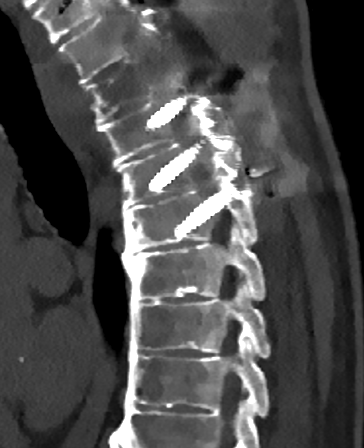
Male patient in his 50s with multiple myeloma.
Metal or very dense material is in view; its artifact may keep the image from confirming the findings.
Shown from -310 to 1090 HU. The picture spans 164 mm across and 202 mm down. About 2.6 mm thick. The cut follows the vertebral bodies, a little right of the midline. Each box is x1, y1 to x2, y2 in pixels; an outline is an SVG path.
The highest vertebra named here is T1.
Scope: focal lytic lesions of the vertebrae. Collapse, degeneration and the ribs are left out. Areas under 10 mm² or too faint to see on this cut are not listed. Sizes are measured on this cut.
Sagittal CT reformat of the spine, monoenergetic 40 keV image; non-contrast, dual-layer spectral CT.
Levels shown: T1 to T10.
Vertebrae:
T1: x1=33 y1=0 x2=93 y2=42
T2: x1=59 y1=10 x2=169 y2=82
T3: x1=87 y1=61 x2=152 y2=122
T4: x1=98 y1=97 x2=234 y2=164
T5: x1=118 y1=138 x2=246 y2=207
T6: x1=124 y1=186 x2=256 y2=261
T7: x1=124 y1=228 x2=264 y2=319
T8: x1=131 y1=287 x2=270 y2=357
T9: x1=126 y1=334 x2=268 y2=416
T10: x1=112 y1=401 x2=260 y2=447
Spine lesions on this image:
[{"label": "focal osteolytic lesion", "size": "11 x 9 mm", "location": "x1=143 y1=273 x2=164 y2=293"},
{"label": "focal osteolytic lesion", "size": "19 x 16 mm", "location": "x1=140 y1=307 x2=174 y2=346"},
{"label": "focal osteolytic lesion", "size": "19 x 12 mm", "location": "x1=136 y1=359 x2=162 y2=400"},
{"label": "focal osteolytic lesion", "size": "partly visible", "location": "outline M135 415L147 416L150 419L146 426V439L154 447H149L147 445L145 440L141 438V433L132 423V419Z"}]